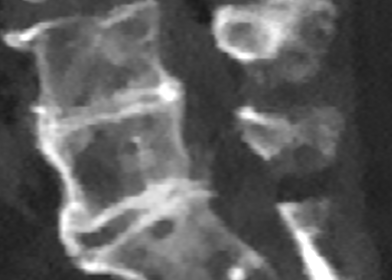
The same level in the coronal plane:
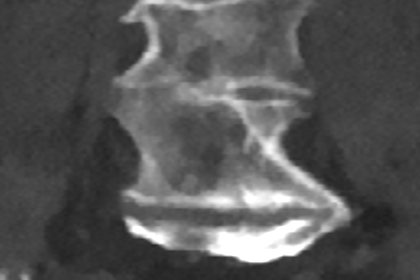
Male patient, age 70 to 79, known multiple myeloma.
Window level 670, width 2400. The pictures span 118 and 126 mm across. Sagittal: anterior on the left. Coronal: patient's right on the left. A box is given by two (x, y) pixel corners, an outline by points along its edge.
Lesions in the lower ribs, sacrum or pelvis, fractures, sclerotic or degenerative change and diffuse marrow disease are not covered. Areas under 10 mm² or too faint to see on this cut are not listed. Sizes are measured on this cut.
Sagittal and coronal CT close-ups of one vertebra, virtual monoenergetic reconstruction at 40 keV; non-contrast, dual-layer spectral CT.
Lumbar spine.
Centered on L5. Also in view: L4.
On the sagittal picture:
| Label | Size on this cut | Position |
|---|---|---|
| lytic lesion | 13 x 7 mm | (50, 29)-(72, 70) |
| lytic lesion | 6 x 3 mm | (75, 89)-(87, 106) |
| lytic lesion | 8 x 6 mm | in 2 parts (size of the first), (121, 19)-(148, 38) and outline (128, 63) (132, 64) (135, 73) (125, 77) (126, 84) (117, 88) (105, 87) (106, 83) (114, 78) (113, 70) |
| lytic lesion | 22 x 14 mm | (75, 131)-(120, 205) |
| lytic lesion | 8 x 5 mm | (142, 115)-(164, 135) |
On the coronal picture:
| Finding | Size | Location |
|---|---|---|
| lytic lesion | 9 x 6 mm | (158, 30)-(177, 57) |
| lytic lesion | 10 x 8 mm | (184, 46)-(209, 79) |
| lytic lesion | 23 x 21 mm | outline (209, 112) (221, 120) (240, 120) (245, 125) (241, 148) (228, 137) (223, 143) (219, 178) (211, 187) (206, 186) (196, 174) (200, 161) (181, 154) (184, 141) (175, 129) (179, 118) (205, 120) |
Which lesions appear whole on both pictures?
The lesion at (75, 131)-(120, 205) (sagittal) is the one at (175, 112)-(245, 187) (coronal): 14 mm front to back, 21 mm side to side, 23 mm tall.